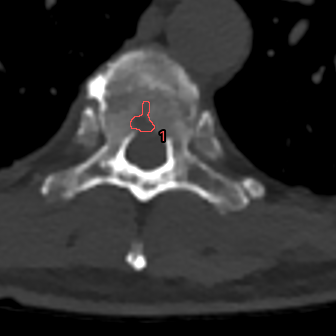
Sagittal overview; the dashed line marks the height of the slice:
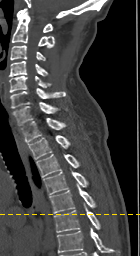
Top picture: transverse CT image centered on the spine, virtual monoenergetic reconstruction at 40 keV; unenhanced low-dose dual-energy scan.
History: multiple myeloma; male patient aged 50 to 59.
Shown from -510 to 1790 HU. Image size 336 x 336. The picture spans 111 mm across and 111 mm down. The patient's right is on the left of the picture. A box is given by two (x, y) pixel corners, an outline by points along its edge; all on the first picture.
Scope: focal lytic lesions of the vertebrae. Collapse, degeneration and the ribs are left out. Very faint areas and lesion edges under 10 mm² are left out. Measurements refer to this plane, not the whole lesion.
Levels in the slice: T5 and T6.
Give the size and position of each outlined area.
1. 1.0 x 0.7 cm focal lytic lesion, outline (144, 102) (148, 103) (146, 115) (153, 126) (150, 130) (141, 130) (131, 125) (135, 117) (143, 114).